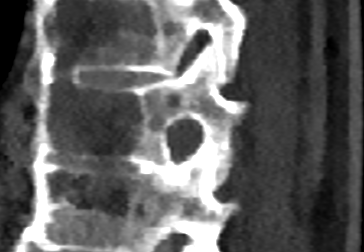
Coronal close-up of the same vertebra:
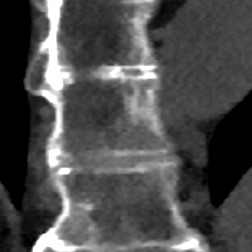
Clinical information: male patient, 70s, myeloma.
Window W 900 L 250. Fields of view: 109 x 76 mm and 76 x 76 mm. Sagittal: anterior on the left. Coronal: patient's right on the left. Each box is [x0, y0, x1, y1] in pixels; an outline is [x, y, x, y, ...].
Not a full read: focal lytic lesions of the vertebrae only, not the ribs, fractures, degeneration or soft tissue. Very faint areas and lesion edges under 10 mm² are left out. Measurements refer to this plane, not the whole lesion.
Sagittal and coronal CT close-ups of one vertebra, monoenergetic 40 keV image; unenhanced low-dose dual-energy scan.
Thoracic spine.
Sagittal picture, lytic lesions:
[{"label": "lytic lesion", "size": "partly visible", "location": "outline [60, 0, 99, 1, 118, 19, 150, 12, 156, 31, 152, 36, 121, 28, 116, 40, 82, 51, 70, 66, 70, 81, 79, 91, 95, 90, 101, 98, 130, 94, 136, 100, 140, 119, 127, 133, 127, 154, 53, 147, 47, 108, 50, 85, 58, 80, 53, 75, 56, 50, 63, 41, 48, 34, 47, 26]"},
{"label": "lytic lesion", "size": "26 x 17 mm", "location": "outline [87, 161, 129, 162, 111, 173, 116, 181, 123, 184, 127, 193, 125, 215, 112, 216, 97, 207, 77, 208, 64, 193, 55, 199, 51, 197, 50, 179, 57, 172, 65, 172, 70, 177, 88, 174, 94, 180, 98, 174, 83, 163]"}]
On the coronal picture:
[{"label": "lytic lesion", "size": "partly visible", "location": "outline [85, 0, 117, 5, 109, 11, 120, 21, 120, 52, 115, 61, 90, 73, 115, 89, 123, 112, 112, 126, 115, 137, 107, 141, 100, 131, 89, 149, 73, 153, 66, 146, 63, 111, 65, 91, 77, 80, 72, 75, 72, 55, 59, 39, 59, 10, 67, 2]"},
{"label": "lytic lesion", "size": "13 x 8 mm", "location": "[68, 174, 110, 201]"},
{"label": "lytic lesion", "size": "15 x 11 mm", "location": "[129, 204, 173, 239]"}]
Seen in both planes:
Sagittal [50, 161, 129, 216] matches coronal [68, 174, 110, 201]; AP 24 mm, transverse 13 mm, craniocaudal 17 mm.